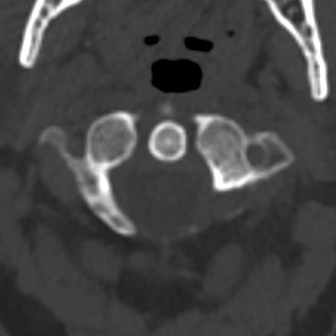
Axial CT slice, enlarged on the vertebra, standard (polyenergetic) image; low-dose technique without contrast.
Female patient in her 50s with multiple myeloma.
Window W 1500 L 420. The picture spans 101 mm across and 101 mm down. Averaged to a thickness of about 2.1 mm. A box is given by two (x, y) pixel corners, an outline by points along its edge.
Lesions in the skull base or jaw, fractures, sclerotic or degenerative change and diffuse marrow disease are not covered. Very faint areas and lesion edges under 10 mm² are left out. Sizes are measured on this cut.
The slice cuts parts of C1 and C2.
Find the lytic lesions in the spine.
No lytic lesion is recorded on this cut.